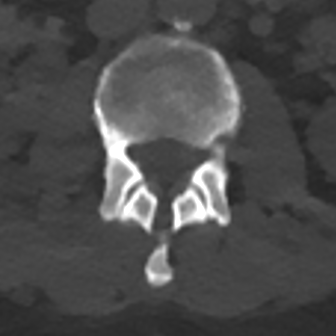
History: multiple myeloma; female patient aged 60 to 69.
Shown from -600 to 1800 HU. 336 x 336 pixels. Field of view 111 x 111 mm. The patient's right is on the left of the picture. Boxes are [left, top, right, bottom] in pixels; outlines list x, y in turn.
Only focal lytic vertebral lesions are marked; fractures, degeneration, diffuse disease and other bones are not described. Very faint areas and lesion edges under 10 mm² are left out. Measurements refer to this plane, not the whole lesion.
Spine CT, axial close-up, 40 keV virtual monoenergetic image; non-contrast, dual-layer spectral CT.
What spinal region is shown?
Region: lumbar spine.
Levels in the slice: L2 and L3.
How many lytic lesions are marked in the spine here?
No lytic lesion is recorded on this cut.